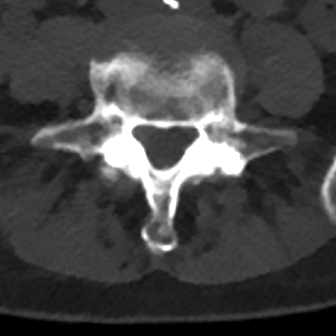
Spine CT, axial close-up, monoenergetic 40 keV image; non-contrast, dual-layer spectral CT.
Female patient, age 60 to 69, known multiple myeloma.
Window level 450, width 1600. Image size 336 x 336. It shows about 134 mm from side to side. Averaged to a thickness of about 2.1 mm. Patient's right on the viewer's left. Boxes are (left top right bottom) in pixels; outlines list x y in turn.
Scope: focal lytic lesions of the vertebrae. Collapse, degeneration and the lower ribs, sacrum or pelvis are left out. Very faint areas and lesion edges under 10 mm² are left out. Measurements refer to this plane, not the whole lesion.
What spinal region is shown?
Region: lumbar spine.
Level: L5.
Vertebra: (32 60 297 251).
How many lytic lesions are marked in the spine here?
Two focal osteolytic lesions.
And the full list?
- 7 x 4 mm focal osteolytic lesion, at (105 84 116 100).
- 17 x 9 mm focal osteolytic lesion, outline (169 99 174 99 186 114 187 116 183 120 177 120 171 115 161 118 146 116 164 106).